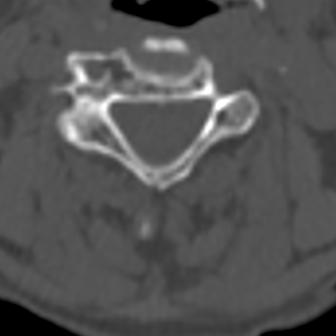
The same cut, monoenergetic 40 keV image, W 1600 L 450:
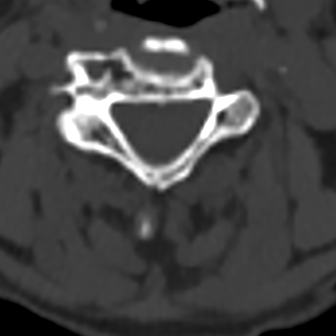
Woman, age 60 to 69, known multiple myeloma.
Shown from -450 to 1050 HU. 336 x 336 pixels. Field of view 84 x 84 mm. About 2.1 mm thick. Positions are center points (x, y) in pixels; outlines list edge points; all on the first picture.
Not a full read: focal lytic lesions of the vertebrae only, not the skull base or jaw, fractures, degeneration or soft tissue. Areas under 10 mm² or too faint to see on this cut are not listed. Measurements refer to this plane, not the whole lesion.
First image: axial CT slice, enlarged on the vertebra, conventional reconstruction; unenhanced low-dose dual-energy scan.
Cervical spine.
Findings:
- Lytic lesion, 7 mm, at center (118, 70).